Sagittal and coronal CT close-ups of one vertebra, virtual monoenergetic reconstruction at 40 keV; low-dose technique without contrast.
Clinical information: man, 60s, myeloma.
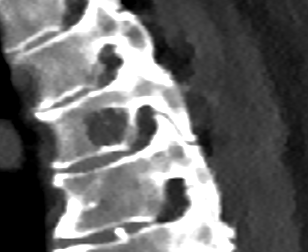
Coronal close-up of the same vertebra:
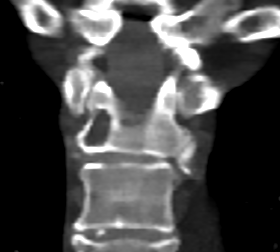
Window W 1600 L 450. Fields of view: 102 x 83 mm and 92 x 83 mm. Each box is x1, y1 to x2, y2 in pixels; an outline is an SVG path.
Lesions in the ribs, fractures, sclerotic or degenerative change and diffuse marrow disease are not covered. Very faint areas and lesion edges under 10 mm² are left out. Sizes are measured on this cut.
Thoracic spine.
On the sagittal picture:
- Lytic lesion, 1.4 x 1.2 cm, outline M106 108H111L117 113L122 112L126 118V125L120 140L114 139L106 145H96L89 139L86 114L93 111L99 112Z.
- Lytic lesion, 0.8 x 0.5 cm, at x1=98 y1=195 x2=118 y2=210.
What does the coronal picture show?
Lytic lesion, 1.3 x 0.7 cm, outline M94 111L107 112L109 129L102 141L88 146L84 143V137L93 123Z.
Lytic lesion, 0.5 x 0.4 cm, at x1=90 y1=191 x2=102 y2=204.
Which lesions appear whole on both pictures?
The lesion at x1=86 y1=108 x2=126 y2=145 (sagittal) is the one at x1=84 y1=111 x2=109 y2=146 (coronal): 13 mm front to back, 8 mm side to side, 12 mm tall.
The lesion at x1=98 y1=195 x2=118 y2=210 (sagittal) is the one at x1=90 y1=191 x2=102 y2=204 (coronal): 7 mm front to back, 4 mm side to side, 5 mm tall.